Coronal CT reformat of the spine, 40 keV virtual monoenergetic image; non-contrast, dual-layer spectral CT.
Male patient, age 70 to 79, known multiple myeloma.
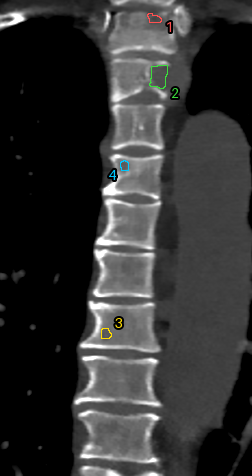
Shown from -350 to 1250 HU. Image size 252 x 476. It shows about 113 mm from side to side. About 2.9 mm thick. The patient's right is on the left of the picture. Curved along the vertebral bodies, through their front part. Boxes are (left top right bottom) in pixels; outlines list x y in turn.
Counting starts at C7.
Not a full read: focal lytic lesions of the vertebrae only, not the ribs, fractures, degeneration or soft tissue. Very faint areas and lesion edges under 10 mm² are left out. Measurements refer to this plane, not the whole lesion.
Vertebrae in view: C7 to T10.
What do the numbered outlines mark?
1. 6 by 3 mm osteolytic lesion, at (148 14 160 21).
2. 11 by 7 mm osteolytic lesion, at (150 66 166 87).
3. 4 by 4 mm osteolytic lesion, at (102 329 110 337).
4. 4 by 3 mm osteolytic lesion, at (121 161 127 169).